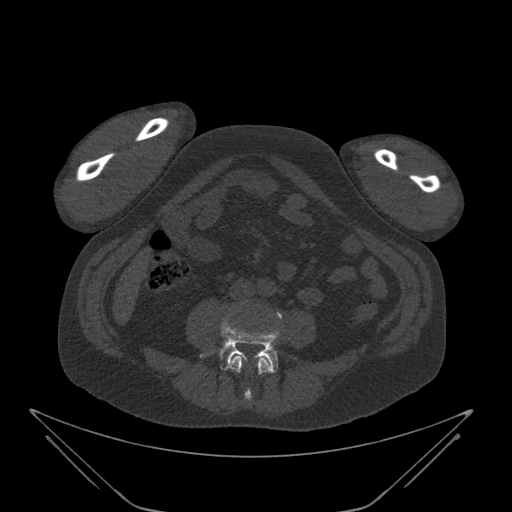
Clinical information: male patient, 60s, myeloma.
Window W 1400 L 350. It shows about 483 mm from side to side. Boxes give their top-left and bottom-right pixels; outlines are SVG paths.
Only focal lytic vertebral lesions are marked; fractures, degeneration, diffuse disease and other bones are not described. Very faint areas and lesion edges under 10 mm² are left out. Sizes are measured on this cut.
Axial CT slice of the trunk, conventional reconstruction; low-dose, no contrast.
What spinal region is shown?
Lumbar spine.
Vertebra: x1=200 y1=325 x2=277 y2=371.
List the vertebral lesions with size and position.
No lytic lesion was outlined on this cut.